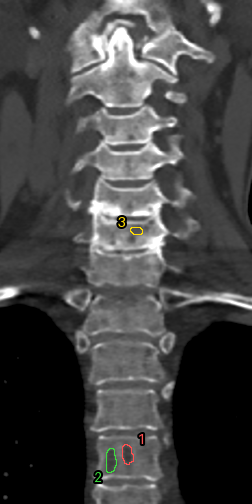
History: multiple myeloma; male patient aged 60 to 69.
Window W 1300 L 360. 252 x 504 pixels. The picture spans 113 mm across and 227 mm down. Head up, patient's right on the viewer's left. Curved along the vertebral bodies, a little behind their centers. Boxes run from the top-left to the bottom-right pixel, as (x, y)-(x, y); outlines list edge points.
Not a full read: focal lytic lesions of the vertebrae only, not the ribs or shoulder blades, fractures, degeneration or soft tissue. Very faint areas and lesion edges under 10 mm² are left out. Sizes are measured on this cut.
Coronal reconstruction of a spine CT, conventional image; unenhanced low-dose dual-energy scan.
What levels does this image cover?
The image shows C1 to T5.
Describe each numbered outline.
1. Osteolytic lesion, 8 x 4 mm, at (123, 445)-(132, 463).
2. Osteolytic lesion, 10 x 4 mm, at (107, 449)-(115, 471).
3. Osteolytic lesion, 5 x 2 mm, at (131, 228)-(141, 233).